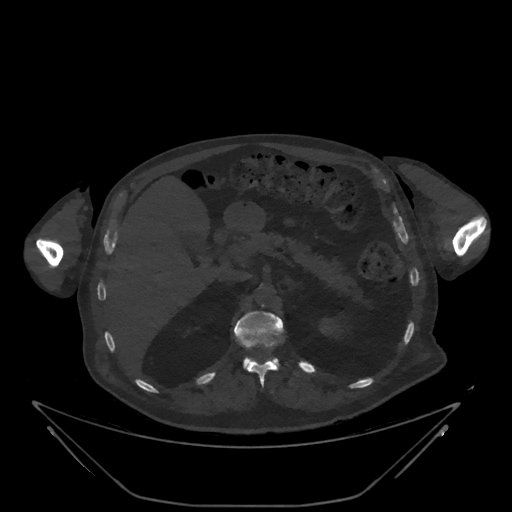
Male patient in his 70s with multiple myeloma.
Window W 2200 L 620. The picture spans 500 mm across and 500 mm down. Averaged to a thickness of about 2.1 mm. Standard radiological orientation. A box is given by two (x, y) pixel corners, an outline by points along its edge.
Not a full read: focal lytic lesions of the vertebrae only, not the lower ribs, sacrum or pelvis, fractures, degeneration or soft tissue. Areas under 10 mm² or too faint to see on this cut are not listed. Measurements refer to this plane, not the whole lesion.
Axial CT slice of the trunk, 40 keV virtual monoenergetic image; non-contrast, dual-layer spectral CT.
The slice lies in the thoracic and lumbar spine.
Vertebra: (234, 312)-(282, 367).
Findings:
No lytic lesion is recorded on this cut.